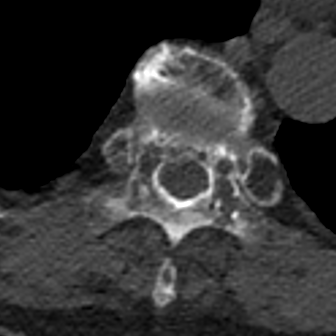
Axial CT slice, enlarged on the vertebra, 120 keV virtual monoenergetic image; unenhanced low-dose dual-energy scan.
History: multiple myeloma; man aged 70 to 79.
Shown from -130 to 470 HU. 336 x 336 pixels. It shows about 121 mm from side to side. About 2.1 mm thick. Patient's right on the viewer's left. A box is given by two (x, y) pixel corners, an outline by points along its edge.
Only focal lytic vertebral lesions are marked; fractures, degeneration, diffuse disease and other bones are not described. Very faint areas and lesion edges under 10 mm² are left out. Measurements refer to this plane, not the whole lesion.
The slice lies in the thoracic spine.
Recorded lesions:
5 by 3 mm focal osteolytic lesion, at (198, 64)-(208, 78).
7 by 5 mm focal osteolytic lesion, at (141, 155)-(157, 172).
5 by 5 mm focal osteolytic lesion, at (217, 160)-(230, 173).